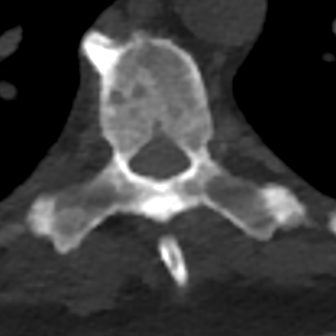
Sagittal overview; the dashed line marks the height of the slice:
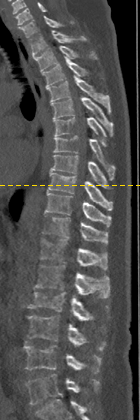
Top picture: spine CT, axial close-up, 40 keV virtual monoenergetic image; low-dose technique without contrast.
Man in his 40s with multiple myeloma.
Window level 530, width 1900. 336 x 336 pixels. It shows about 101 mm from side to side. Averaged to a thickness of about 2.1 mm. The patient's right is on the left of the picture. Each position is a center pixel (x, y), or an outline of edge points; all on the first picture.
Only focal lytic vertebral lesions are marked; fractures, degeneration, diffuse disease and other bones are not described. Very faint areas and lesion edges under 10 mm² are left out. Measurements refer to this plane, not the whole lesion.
Levels in the slice: T8 and T9.
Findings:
Osteolytic lesion, 5 x 4 mm, at center (116, 97).
Osteolytic lesion, 4 x 3 mm, at center (138, 91).
Osteolytic lesion, 7 x 4 mm, at center (148, 56).